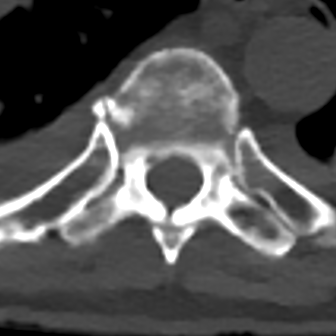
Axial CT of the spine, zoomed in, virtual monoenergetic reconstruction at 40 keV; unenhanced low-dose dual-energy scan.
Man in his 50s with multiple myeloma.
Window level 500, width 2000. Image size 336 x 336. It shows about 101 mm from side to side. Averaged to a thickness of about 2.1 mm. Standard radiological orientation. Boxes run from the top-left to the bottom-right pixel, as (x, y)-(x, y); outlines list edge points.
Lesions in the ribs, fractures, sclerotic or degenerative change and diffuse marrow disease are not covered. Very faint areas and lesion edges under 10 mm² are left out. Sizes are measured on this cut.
The slice lies in the thoracic spine.
Recorded lesions:
[{"label": "focal osteolytic lesion", "size": "7 by 4 mm", "location": "seen as 2 separate areas, of which the first was measured, (161, 61)-(182, 73) and (188, 64)-(202, 79)"}]